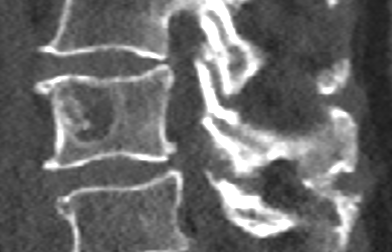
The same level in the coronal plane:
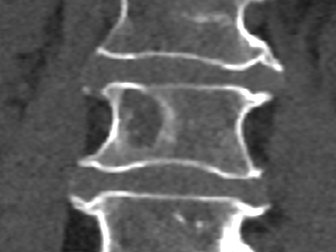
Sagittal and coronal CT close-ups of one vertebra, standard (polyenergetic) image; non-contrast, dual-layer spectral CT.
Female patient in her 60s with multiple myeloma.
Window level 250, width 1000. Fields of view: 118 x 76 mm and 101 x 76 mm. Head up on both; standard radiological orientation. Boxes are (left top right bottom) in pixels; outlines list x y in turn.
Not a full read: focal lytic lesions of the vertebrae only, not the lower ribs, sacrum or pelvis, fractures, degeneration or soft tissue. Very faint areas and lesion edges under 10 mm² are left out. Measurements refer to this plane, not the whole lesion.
The pictures show the lumbar spine.
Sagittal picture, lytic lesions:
- Focal osteolytic lesion, 18 x 11 mm, outline (76 84 104 88 112 102 112 121 106 134 99 139 81 139 78 136 80 131 88 130 92 123 84 116 81 102 75 98).
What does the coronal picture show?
Focal osteolytic lesion, partly visible, at (127 0 146 20).
Focal osteolytic lesion, 18 x 11 mm, outline (128 89 151 97 158 104 161 125 155 135 155 141 148 146 134 146 130 143 135 131 129 130 127 126 133 111 121 108 121 97).
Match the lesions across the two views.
The lesion at (75 84 112 139) (sagittal) is the one at (121 89 161 146) (coronal): 11 mm front to back, 12 mm side to side, 17 mm tall.